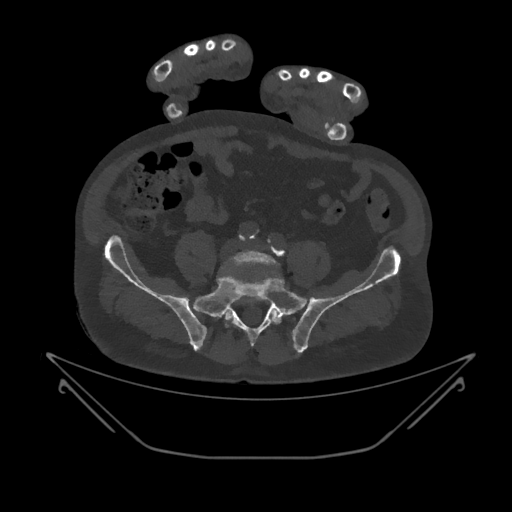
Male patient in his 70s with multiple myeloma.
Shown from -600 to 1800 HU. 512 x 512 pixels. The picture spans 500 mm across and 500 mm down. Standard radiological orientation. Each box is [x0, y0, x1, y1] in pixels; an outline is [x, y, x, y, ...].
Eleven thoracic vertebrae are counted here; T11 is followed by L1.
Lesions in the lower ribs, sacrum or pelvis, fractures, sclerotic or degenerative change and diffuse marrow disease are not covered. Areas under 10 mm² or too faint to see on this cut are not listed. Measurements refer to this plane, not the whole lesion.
Axial CT slice of the trunk, virtual monoenergetic reconstruction at 40 keV; low-dose technique without contrast.
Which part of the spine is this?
Region: lumbar spine.
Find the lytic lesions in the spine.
No lytic lesion is recorded on this cut.